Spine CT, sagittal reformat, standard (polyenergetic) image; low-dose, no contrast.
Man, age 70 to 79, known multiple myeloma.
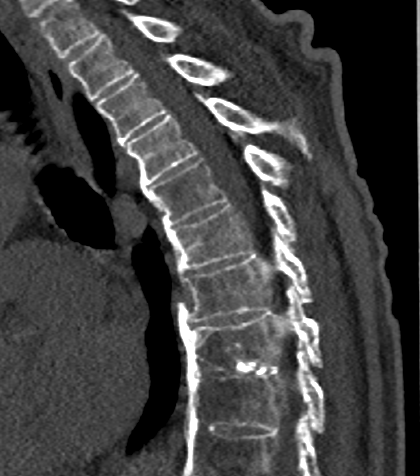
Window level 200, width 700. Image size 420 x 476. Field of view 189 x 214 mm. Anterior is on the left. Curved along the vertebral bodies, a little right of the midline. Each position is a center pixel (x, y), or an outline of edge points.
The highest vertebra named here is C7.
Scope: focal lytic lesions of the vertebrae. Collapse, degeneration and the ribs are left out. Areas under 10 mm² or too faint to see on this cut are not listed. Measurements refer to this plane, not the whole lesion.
Levels shown: C7 to T10.
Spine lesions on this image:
Lytic lesion, 6 x 3 mm, at center (83, 69). Lytic lesion, 8 x 6 mm, at center (204, 285). 16 x 12 mm lytic lesion, at center (215, 348). Partly visible lytic lesion, outline (227, 379) (235, 379) (243, 396) (235, 401) (239, 409) (229, 416) (219, 417) (207, 429) (215, 439) (246, 442) (250, 457) (241, 456) (235, 460) (244, 475) (217, 475) (210, 466) (204, 475) (195, 461) (201, 420) (197, 415) (199, 384) (204, 380).
Total: four lytic lesions.